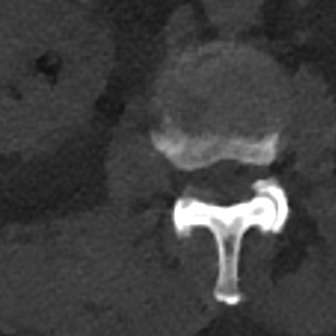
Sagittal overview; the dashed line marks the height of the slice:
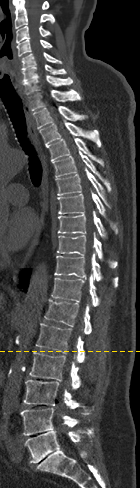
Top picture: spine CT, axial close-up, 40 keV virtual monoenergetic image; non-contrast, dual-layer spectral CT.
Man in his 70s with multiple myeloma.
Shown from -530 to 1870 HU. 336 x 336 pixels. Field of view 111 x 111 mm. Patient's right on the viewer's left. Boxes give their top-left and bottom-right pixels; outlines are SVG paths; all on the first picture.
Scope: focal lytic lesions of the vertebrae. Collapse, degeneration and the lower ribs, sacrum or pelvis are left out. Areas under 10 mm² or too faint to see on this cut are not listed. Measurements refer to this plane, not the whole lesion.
The slice cuts parts of L1 and L2.
L1 lies at x1=154 y1=133 x2=275 y2=303.
Recorded lesions:
No lytic lesion was outlined on this cut.